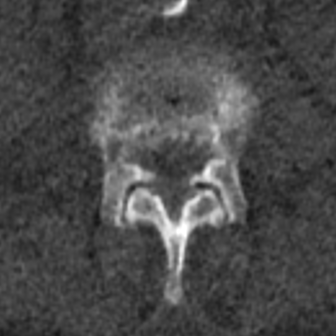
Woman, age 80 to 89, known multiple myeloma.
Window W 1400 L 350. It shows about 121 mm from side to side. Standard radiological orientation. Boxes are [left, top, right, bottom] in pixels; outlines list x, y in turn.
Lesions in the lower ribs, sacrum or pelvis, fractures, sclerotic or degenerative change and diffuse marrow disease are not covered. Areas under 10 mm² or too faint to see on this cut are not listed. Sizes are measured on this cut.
Spine CT, axial close-up, standard (polyenergetic) image; non-contrast, dual-layer spectral CT.
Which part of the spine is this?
The slice lies in the lumbar spine.
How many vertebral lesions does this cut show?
No lytic lesion was outlined on this cut.